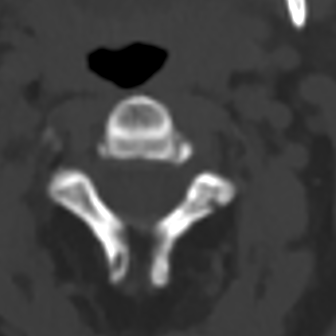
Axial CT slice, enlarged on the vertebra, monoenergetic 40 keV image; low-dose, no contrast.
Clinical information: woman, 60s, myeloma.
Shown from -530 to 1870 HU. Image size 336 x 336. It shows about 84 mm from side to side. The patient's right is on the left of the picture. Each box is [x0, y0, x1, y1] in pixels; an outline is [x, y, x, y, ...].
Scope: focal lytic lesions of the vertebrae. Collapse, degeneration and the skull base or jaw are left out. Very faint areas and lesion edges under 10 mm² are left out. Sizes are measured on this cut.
This is C2.
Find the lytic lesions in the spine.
No focal lytic lesion is marked on this image.